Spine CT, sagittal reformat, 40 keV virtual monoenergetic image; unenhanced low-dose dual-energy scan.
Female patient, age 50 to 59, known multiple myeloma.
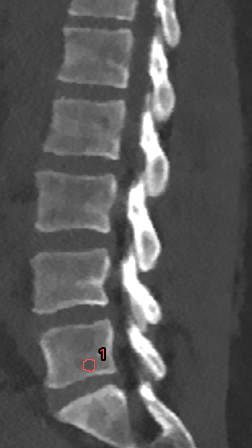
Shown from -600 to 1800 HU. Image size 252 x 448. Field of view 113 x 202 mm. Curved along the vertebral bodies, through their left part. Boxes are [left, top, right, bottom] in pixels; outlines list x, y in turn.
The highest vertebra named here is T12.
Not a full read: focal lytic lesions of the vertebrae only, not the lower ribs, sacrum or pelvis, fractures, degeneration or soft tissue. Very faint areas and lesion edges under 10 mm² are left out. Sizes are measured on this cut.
Levels shown: T12 to L5.
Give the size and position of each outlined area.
1. 5 mm focal osteolytic lesion, at [84, 360, 93, 370].